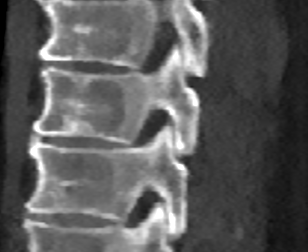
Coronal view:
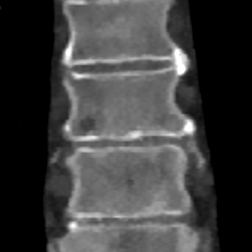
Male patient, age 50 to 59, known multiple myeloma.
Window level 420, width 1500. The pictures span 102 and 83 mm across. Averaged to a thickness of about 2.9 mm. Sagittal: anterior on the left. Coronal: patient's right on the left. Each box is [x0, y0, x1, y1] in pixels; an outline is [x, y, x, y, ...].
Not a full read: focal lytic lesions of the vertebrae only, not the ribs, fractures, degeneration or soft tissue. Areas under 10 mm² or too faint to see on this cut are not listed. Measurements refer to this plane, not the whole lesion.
Two enlarged CT reformats of a vertebra, sagittal then coronal, virtual monoenergetic reconstruction at 40 keV; low-dose, no contrast.
The pictures show the thoracic spine.
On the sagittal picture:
| Finding | Size | Location |
|---|---|---|
| lytic lesion | 1.3 x 0.9 cm | outline [98, 81, 108, 81, 112, 88, 121, 89, 123, 96, 117, 99, 117, 104, 121, 107, 118, 112, 111, 113, 113, 107, 106, 98, 85, 97, 93, 83] |
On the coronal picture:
| Label | Size on this cut | Position |
|---|---|---|
| lytic lesion | 1.3 x 0.7 cm | outline [88, 79, 94, 80, 96, 86, 105, 88, 102, 107, 93, 97, 79, 95, 71, 83] |
| lytic lesion | 0.6 x 0.5 cm | [78, 116, 94, 131] |
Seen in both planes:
Sagittal [85, 81, 123, 114] matches coronal [71, 79, 106, 107]; AP 13 mm, transverse 12 mm, craniocaudal 11 mm.